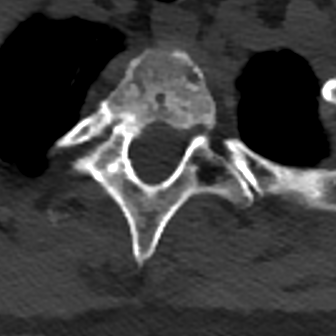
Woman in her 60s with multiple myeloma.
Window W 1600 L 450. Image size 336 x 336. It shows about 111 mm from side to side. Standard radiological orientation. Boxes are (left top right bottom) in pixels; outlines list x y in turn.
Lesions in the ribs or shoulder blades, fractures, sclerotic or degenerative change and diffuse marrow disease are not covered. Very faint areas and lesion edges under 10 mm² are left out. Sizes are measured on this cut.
Spine CT, axial close-up, virtual monoenergetic reconstruction at 40 keV; unenhanced low-dose dual-energy scan.
Thoracic spine.
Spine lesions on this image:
6 x 3 mm focal lytic lesion, at (186 66 197 82). 8 x 6 mm focal lytic lesion, at (198 162 222 183).
Total: two focal lytic lesions. Largest: 8 x 6 mm.